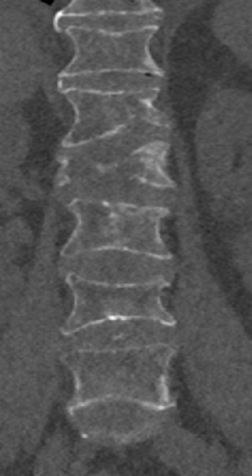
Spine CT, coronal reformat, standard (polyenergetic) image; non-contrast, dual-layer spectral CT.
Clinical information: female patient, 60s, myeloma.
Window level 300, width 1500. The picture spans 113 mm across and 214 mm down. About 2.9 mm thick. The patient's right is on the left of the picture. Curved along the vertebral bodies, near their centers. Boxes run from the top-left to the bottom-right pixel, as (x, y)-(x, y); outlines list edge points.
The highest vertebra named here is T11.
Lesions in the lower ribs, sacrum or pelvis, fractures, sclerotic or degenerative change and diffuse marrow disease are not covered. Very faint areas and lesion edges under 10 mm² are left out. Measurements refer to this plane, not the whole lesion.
The image shows T11 to L5.
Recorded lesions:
Partly visible focal osteolytic lesion, at (124, 0)-(140, 10). 1.2 x 0.3 cm focal osteolytic lesion, at (75, 125)-(100, 139). 1.6 x 1.2 cm focal osteolytic lesion, seen as 2 separate areas, of which the first was measured, (77, 202)-(107, 231) and (82, 234)-(88, 244). Focal osteolytic lesion, 0.6 x 0.3 cm, at (139, 292)-(149, 301).
Summary: four focal osteolytic lesions.